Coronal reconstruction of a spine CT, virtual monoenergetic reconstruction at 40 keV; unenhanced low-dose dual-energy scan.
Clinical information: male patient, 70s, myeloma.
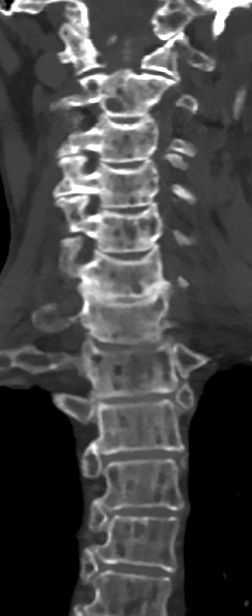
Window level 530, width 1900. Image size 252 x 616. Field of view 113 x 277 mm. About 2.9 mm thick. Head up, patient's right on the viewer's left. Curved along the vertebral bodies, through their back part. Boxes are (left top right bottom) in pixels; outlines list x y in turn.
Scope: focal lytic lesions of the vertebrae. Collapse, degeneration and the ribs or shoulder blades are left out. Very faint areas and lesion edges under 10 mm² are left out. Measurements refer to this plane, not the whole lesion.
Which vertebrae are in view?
Levels shown: C1 to T5.
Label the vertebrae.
C1: (59 24 214 79); C2: (55 72 197 116); C3: (59 115 194 162); C4: (52 154 192 207); C5: (56 195 190 252); C6: (59 237 188 299); C7: (33 284 174 343); T1: (85 341 177 397); T2: (94 400 183 454); T3: (102 459 183 509); T4: (96 515 178 570); T5: (85 571 171 615)
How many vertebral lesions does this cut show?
13 lytic lesions.
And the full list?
- 7 x 4 mm lytic lesion, at (192 54 207 62).
- 9 x 6 mm lytic lesion, at (106 98 123 111).
- 6 x 5 mm lytic lesion, in 2 parts (size of the first), (141 220 154 231) and (125 227 134 237).
- 5 x 4 mm lytic lesion, at (114 365 122 374).
- 14 x 5 mm lytic lesion, at (157 351 171 380).
- 5 x 3 mm lytic lesion, at (120 417 126 426).
- 5 x 4 mm lytic lesion, at (167 433 175 443).
- 10 x 4 mm lytic lesion, at (109 469 118 488).
- 7 x 6 mm lytic lesion, in 3 parts (size of the first), (165 489 177 503), (159 471 166 484) and (154 492 160 501).
- 6 x 4 mm lytic lesion, at (116 544 125 556).
- 5 x 3 mm lytic lesion, at (148 532 156 540).
- 6 x 5 mm lytic lesion, at (159 549 170 561).
- Partly shown lytic lesion, in 2 parts, outline (154 585 158 588 155 599 152 599 150 603 147 599 144 600 137 613 125 615 124 605 140 596 149 597) and (109 598 118 612).